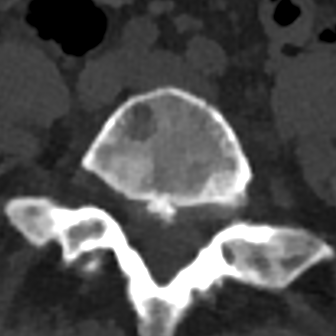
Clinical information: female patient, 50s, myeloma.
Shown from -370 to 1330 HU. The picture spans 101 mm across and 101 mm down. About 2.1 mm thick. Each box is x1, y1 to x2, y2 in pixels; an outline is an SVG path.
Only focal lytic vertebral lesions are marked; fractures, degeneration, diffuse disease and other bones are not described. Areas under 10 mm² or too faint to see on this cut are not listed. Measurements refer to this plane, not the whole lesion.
Axial CT slice, enlarged on the vertebra, virtual monoenergetic reconstruction at 40 keV; non-contrast, dual-layer spectral CT.
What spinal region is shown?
Region: lumbar spine.
Vertebra: x1=82 y1=89 x2=250 y2=270.
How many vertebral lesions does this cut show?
One lytic lesion.
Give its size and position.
- 11 x 7 mm lytic lesion, at x1=128 y1=105 x2=153 y2=140.